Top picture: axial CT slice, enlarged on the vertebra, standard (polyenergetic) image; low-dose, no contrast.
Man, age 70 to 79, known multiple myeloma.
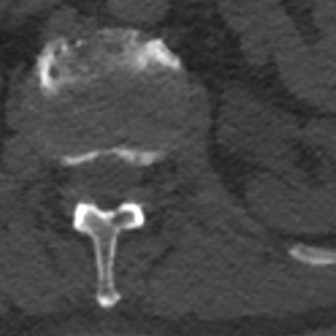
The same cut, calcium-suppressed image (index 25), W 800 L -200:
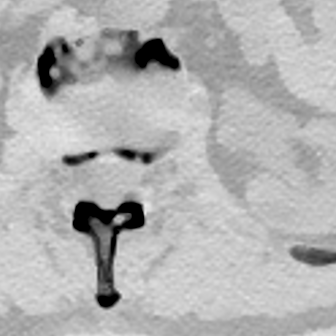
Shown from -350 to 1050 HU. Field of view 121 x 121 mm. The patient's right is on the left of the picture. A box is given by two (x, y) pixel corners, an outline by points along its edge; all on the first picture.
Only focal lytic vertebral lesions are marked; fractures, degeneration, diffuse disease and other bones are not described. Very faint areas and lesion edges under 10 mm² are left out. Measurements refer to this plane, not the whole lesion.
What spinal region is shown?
Region: lumbar spine.
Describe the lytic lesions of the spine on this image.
No lytic lesion was outlined on this cut.